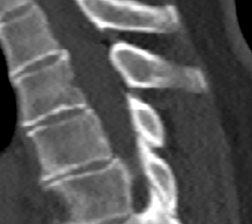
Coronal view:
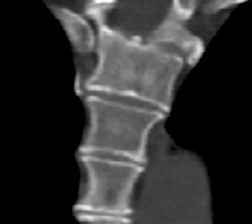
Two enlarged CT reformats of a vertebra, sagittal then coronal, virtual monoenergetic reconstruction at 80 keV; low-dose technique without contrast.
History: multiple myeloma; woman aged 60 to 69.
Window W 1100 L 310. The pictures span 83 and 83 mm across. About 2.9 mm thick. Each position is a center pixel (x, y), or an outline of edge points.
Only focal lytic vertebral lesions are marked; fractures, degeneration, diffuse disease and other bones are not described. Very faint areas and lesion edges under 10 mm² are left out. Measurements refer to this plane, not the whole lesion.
Region: thoracic spine.
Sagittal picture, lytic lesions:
No lytic lesion is recorded on this cut.
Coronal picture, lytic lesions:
No focal lytic lesion is marked on this image.